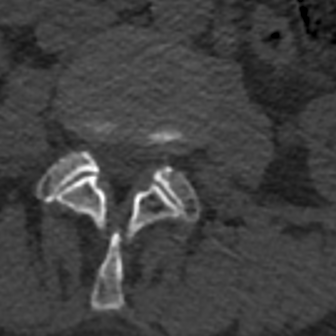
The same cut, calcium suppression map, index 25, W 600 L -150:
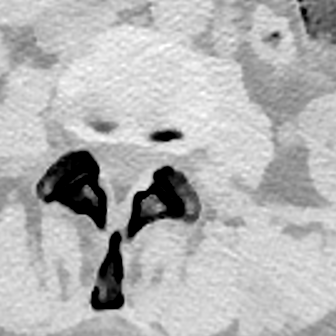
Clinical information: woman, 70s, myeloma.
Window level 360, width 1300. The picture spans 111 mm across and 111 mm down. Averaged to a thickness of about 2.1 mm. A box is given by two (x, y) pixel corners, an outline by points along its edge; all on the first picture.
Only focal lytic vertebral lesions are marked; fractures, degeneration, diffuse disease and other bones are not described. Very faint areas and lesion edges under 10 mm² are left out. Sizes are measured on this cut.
Top picture: axial CT of the spine, zoomed in, standard (polyenergetic) image; non-contrast, dual-layer spectral CT.
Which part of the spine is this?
Region: lumbar spine.
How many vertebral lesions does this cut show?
No lytic lesion is recorded on this cut.